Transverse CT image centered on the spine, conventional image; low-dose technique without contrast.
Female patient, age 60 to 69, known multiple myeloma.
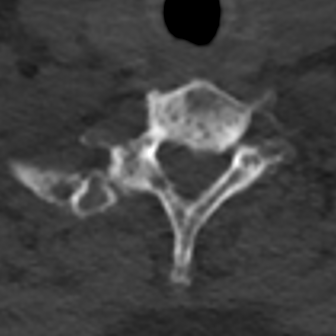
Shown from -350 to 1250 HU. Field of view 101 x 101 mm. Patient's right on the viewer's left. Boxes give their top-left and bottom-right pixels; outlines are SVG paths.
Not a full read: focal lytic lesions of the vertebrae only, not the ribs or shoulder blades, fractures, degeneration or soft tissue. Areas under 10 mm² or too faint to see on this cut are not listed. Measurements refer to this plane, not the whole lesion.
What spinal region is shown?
Cervical and thoracic spine.
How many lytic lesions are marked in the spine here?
One lytic lesion.
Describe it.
- 9 x 5 mm lytic lesion, at x1=187 y1=91 x2=215 y2=106.